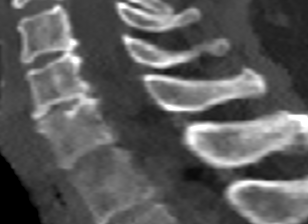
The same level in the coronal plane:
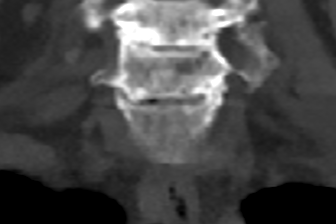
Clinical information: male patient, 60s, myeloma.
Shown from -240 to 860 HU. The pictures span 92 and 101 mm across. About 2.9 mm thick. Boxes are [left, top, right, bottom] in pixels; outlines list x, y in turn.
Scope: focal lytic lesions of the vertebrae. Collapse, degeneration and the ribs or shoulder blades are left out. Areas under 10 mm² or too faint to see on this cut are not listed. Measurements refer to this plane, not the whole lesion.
Sagittal and coronal CT close-ups of one vertebra, 80 keV virtual monoenergetic image; non-contrast, dual-layer spectral CT.
Cervical and thoracic spine.
Centered on C7. Also in view: C4, C5, C6, T1 and T2.
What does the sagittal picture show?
No lytic lesion was outlined on this cut.
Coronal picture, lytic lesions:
0.5 x 0.3 cm focal osteolytic lesion, at [176, 63, 191, 72].